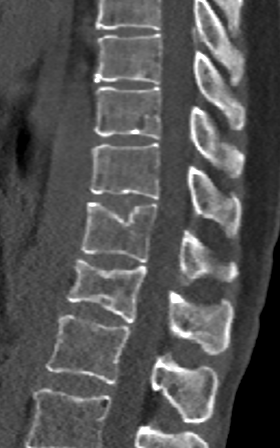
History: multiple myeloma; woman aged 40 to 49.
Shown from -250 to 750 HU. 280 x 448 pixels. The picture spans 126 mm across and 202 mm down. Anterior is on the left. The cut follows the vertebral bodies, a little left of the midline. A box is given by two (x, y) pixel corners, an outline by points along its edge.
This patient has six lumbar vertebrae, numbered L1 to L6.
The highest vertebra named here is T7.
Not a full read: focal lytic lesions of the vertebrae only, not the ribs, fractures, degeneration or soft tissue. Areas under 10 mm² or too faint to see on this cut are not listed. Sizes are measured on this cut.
Sagittal reconstruction of a spine CT, conventional image; low-dose technique without contrast.
Vertebrae in view: T7 to L3.
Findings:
7 x 3 mm lytic lesion, at (137, 115)-(144, 129).
Summary: one lytic lesion.